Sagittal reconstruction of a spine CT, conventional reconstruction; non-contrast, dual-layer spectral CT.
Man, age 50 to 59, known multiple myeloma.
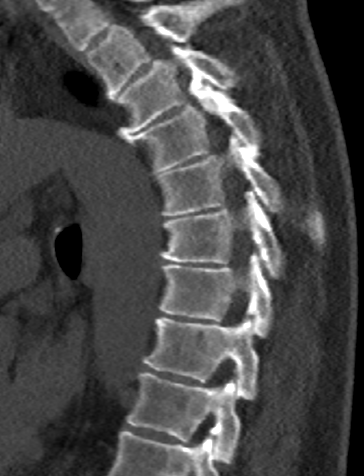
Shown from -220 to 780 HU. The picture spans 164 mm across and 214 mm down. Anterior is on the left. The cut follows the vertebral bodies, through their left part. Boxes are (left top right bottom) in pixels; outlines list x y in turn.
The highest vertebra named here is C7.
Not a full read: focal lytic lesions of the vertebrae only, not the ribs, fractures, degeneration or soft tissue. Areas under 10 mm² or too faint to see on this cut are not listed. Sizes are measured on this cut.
Vertebrae in view: C7 to T10.
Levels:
C7: (36 0 56 11)
T1: (53 0 145 50)
T2: (86 0 241 96)
T3: (118 46 232 135)
T4: (125 88 260 171)
T5: (157 137 321 238)
T6: (162 192 282 276)
T7: (160 255 271 336)
T8: (144 318 258 398)
T9: (127 373 239 461)
T10: (107 432 219 475)
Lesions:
5 x 3 mm focal osteolytic lesion, at (114 63 122 72).
Total: one focal osteolytic lesion.